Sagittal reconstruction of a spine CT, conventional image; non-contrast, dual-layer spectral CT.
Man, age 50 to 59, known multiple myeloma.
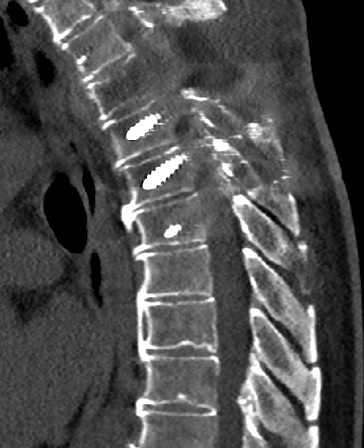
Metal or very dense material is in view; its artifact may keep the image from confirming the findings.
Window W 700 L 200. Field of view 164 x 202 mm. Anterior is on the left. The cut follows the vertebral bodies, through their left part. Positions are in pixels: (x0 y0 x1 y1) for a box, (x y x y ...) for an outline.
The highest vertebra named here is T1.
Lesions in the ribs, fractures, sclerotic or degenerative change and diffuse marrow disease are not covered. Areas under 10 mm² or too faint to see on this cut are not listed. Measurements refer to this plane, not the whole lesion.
Vertebrae in view: T1 to T10.
Recorded lesions:
| Finding | Size | Location |
|---|---|---|
| lytic lesion | 10 mm | seen as 2 separate areas, of which the first was measured, (152 308 172 325) and (158 332 165 343) |